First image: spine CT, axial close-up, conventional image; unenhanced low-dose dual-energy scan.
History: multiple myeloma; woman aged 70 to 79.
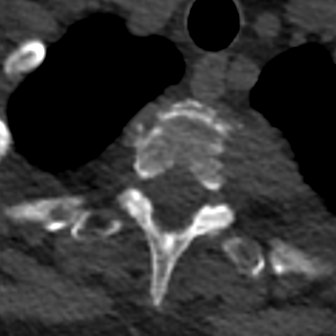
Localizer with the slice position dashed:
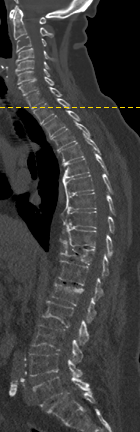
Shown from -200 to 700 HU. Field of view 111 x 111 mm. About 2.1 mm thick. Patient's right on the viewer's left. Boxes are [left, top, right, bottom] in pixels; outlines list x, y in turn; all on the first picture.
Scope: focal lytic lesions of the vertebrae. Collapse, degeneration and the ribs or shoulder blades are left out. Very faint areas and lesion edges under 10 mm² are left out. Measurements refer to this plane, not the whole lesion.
The slice cuts parts of T1, T2 and T3.
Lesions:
No focal lytic lesion is marked on this image.